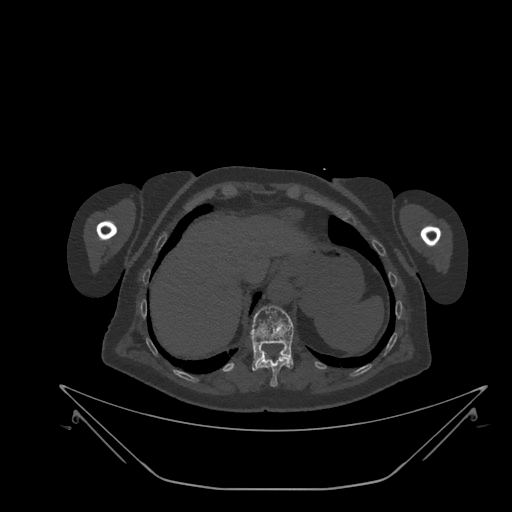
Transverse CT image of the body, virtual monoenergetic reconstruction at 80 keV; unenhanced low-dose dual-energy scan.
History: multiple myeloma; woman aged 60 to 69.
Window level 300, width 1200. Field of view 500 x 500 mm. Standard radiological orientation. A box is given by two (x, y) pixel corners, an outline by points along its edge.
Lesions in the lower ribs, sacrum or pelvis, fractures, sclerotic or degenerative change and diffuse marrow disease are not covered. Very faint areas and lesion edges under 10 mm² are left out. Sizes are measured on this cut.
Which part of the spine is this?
The slice lies in the thoracic and lumbar spine.
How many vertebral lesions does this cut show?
One focal lytic lesion.
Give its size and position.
- Focal lytic lesion, 13 mm, seen as 5 separate areas, of which the first was measured, (257, 311)-(268, 320), (277, 311)-(284, 317), (257, 337)-(260, 341), (255, 322)-(258, 328) and (284, 320)-(287, 323).